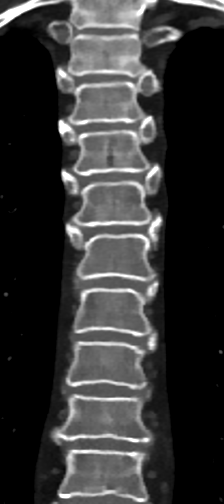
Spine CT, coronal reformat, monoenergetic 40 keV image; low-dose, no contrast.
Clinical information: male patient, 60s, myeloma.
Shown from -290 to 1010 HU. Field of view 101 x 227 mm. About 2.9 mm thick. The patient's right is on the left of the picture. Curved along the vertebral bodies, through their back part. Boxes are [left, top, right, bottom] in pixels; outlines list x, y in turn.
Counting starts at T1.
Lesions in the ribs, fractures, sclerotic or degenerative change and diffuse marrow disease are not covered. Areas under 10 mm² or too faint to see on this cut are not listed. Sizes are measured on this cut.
The image shows T1 to T10.
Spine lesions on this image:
Lytic lesion, 12 x 4 mm, at [107, 141, 116, 165].
Lytic lesion, 7 x 6 mm, at [85, 294, 97, 308].